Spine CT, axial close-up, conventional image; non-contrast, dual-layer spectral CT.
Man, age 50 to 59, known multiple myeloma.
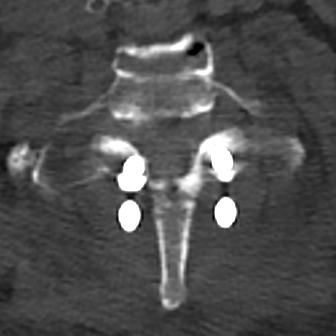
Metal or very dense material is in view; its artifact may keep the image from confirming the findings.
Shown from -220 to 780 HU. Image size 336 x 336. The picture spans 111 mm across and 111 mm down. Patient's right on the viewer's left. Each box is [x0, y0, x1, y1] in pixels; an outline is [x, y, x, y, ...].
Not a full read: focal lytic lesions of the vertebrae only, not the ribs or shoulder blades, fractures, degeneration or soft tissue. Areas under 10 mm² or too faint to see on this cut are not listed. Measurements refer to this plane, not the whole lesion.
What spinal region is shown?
Region: cervical and thoracic spine.
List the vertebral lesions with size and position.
No focal lytic lesion is marked on this image.